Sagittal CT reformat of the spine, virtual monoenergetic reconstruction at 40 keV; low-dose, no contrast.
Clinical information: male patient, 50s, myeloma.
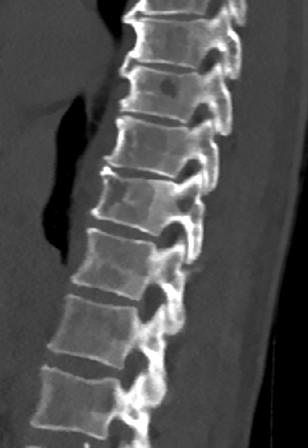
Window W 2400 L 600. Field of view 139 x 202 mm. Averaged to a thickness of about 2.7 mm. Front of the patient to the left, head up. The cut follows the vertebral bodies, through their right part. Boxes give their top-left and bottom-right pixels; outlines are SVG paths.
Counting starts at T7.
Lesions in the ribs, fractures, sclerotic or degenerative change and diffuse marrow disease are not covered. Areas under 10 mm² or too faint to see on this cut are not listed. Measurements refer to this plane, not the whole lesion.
The image shows T7 to L2.
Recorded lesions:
10 mm focal lytic lesion, at x1=160 y1=77 x2=176 y2=98. 13 mm focal lytic lesion, at x1=106 y1=180 x2=128 y2=204. Focal lytic lesion, 7 mm, at x1=177 y1=197 x2=192 y2=211.
Summary: three focal lytic lesions. The largest measures 13 mm.